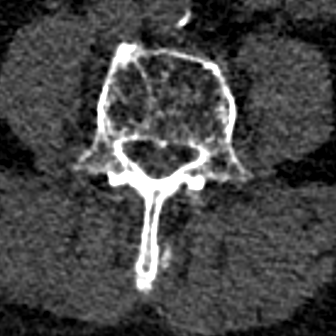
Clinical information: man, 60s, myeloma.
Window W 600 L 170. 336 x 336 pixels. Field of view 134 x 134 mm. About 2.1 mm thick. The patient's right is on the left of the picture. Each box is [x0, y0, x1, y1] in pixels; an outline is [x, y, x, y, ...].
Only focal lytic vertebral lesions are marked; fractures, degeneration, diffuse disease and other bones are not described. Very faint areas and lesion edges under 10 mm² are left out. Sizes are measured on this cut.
Axial CT slice, enlarged on the vertebra, conventional reconstruction; low-dose, no contrast.
Region: lumbar spine.
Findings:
44 x 21 mm focal osteolytic lesion, in 4 parts (size of the first), outline [152, 55, 161, 56, 169, 69, 173, 68, 176, 57, 198, 62, 214, 78, 214, 92, 219, 95, 214, 107, 214, 114, 221, 121, 219, 134, 212, 133, 201, 139, 200, 134, 181, 119, 184, 106, 197, 103, 202, 94, 198, 88, 193, 92, 186, 83, 170, 86, 169, 74, 164, 70, 160, 72, 160, 78, 152, 78, 139, 60], [108, 65, 146, 129], [154, 118, 168, 139] and [159, 96, 172, 110]; mean about -20 HU.